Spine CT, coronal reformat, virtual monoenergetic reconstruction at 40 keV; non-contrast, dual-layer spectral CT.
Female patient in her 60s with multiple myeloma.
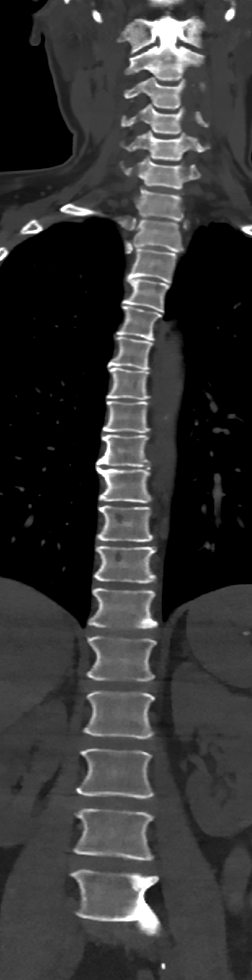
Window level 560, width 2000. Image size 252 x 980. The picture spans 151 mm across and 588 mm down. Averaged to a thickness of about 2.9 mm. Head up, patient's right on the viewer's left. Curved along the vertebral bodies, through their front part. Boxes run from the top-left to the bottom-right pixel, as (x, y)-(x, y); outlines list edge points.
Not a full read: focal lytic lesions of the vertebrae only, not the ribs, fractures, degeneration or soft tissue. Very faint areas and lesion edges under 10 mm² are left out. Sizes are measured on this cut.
The image shows C1 to L5.
Levels:
C1: (122, 16)-(202, 52)
C2: (126, 23)-(203, 79)
C3: (125, 78)-(184, 108)
C4: (121, 105)-(205, 133)
C5: (125, 132)-(206, 159)
C6: (122, 161)-(200, 188)
C7: (136, 190)-(183, 220)
T1: (133, 220)-(182, 251)
T2: (128, 249)-(176, 282)
T3: (123, 279)-(168, 310)
T4: (117, 307)-(160, 339)
T5: (109, 337)-(151, 369)
T6: (107, 369)-(148, 399)
T7: (104, 402)-(149, 431)
T8: (97, 436)-(148, 466)
T9: (97, 468)-(150, 502)
T10: (99, 506)-(151, 540)
T11: (94, 547)-(155, 582)
T12: (89, 588)-(156, 627)
L1: (87, 636)-(155, 680)
L2: (84, 691)-(153, 737)
L3: (76, 748)-(153, 797)
L4: (73, 809)-(153, 859)
L5: (71, 870)-(158, 933)
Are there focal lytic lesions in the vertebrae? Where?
Osteolytic lesion, 0.5 x 0.2 cm, at (117, 513)-(120, 521). 0.6 x 0.3 cm osteolytic lesion, at (115, 552)-(120, 561). Osteolytic lesion, 0.5 x 0.3 cm, at (140, 644)-(146, 649).
Total: three osteolytic lesions.